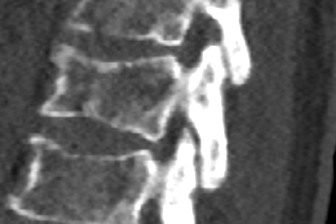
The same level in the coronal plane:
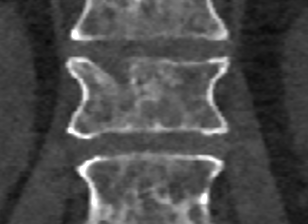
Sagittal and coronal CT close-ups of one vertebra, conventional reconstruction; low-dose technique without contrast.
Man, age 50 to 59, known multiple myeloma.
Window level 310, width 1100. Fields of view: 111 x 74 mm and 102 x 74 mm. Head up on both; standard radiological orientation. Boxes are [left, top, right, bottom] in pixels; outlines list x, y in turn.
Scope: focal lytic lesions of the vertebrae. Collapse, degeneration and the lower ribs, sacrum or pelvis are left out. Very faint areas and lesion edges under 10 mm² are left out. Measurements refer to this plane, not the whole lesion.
Thoracic and lumbar spine.
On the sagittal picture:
[{"label": "osteolytic lesion", "size": "partly shown", "location": "outline [91, 0, 111, 0, 109, 5, 98, 7, 93, 13, 97, 20, 107, 21, 99, 32, 95, 32, 85, 20, 79, 19]"},
{"label": "osteolytic lesion", "size": "34 mm", "location": "outline [71, 62, 93, 68, 108, 76, 118, 73, 122, 67, 147, 64, 155, 71, 148, 78, 151, 85, 155, 86, 161, 79, 170, 79, 171, 84, 168, 93, 156, 103, 147, 96, 133, 99, 130, 103, 119, 103, 108, 94, 112, 86, 109, 77, 95, 78, 91, 84, 84, 85, 81, 76, 69, 75]"},
{"label": "osteolytic lesion", "size": "6 mm", "location": "[71, 95, 85, 110]"},
{"label": "osteolytic lesion", "size": "22 mm", "location": "in 2 parts (size of the first), outline [45, 150, 50, 150, 69, 160, 70, 168, 59, 172, 58, 175, 61, 178, 59, 185, 53, 196, 46, 200, 53, 206, 53, 211, 49, 214, 39, 214, 25, 200, 35, 188, 52, 178, 43, 174, 42, 171, 42, 154] and [97, 159, 134, 207]"}]
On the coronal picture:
[{"label": "osteolytic lesion", "size": "7 mm", "location": "[83, 13, 96, 34]"},
{"label": "osteolytic lesion", "size": "7 mm", "location": "[95, 101, 111, 121]"},
{"label": "osteolytic lesion", "size": "17 mm", "location": "[173, 64, 217, 107]"},
{"label": "osteolytic lesion", "size": "6 mm", "location": "[200, 112, 211, 127]"},
{"label": "osteolytic lesion", "size": "18 mm", "location": "in 3 parts (size of the first), [161, 160, 209, 202], outline [105, 163, 116, 167, 112, 184, 121, 187, 131, 196, 127, 201, 121, 200, 116, 206, 107, 203, 100, 196, 97, 185, 92, 179, 95, 166] and [190, 204, 203, 223]"},
{"label": "osteolytic lesion", "size": "partly shown", "location": "in 2 parts, outline [142, 193, 148, 194, 159, 204, 160, 209, 156, 212, 159, 215, 170, 219, 164, 220, 163, 223, 127, 221, 126, 217, 130, 210, 139, 210, 137, 212, 139, 215, 145, 212, 141, 210, 143, 208] and outline [144, 161, 145, 166, 140, 175, 150, 178, 152, 182, 141, 190, 138, 188, 141, 182, 139, 178, 131, 181, 125, 180, 129, 167]"}]
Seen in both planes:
Sagittal [68, 62, 171, 103] matches coronal [173, 64, 217, 107]; AP 34 mm, transverse 15 mm, craniocaudal 14 mm.